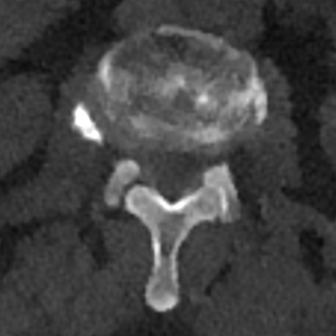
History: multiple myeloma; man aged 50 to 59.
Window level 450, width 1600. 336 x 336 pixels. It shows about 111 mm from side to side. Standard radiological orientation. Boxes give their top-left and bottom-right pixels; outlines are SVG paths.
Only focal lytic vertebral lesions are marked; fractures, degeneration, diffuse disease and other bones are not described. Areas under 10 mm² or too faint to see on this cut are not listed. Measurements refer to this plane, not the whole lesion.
Transverse CT image centered on the spine, monoenergetic 40 keV image; low-dose, no contrast.
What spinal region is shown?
Lumbar spine.
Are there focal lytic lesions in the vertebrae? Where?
No focal lytic lesion is marked on this image.